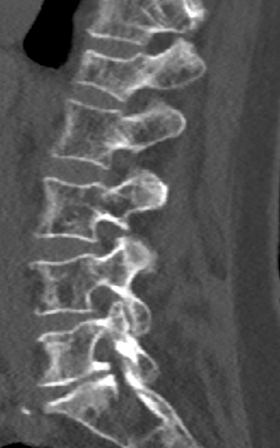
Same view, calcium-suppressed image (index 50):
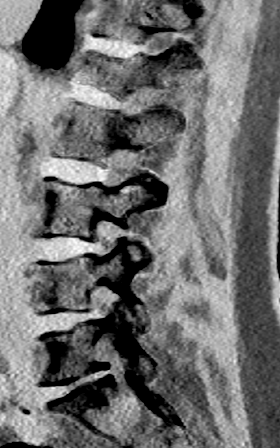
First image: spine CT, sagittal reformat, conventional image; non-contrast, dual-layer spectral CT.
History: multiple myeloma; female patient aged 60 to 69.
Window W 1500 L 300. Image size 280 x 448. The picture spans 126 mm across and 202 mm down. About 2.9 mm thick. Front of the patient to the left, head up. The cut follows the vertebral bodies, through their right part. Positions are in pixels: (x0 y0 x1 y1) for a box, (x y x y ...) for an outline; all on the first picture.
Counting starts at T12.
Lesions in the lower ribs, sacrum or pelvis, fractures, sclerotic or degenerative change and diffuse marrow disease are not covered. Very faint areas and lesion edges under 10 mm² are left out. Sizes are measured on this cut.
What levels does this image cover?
Vertebrae in view: T12 to L5.
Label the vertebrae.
T12: (86 0 204 47)
L1: (73 40 204 102)
L2: (51 99 185 168)
L3: (34 169 168 254)
L4: (32 237 152 334)
L5: (37 301 157 386)
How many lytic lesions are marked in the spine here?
Six focal lytic lesions.
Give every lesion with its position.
9 x 5 mm focal lytic lesion, at (119 1 130 19).
8 x 6 mm focal lytic lesion, in 3 parts (size of the first), (119 67 133 79), (84 66 96 80) and (104 62 116 77).
20 x 16 mm focal lytic lesion, at (73 110 109 150).
28 x 19 mm focal lytic lesion, in 2 parts (size of the first), outline (65 187 74 187 79 197 84 197 88 190 96 189 98 192 96 199 100 203 85 205 85 207 91 211 86 219 86 224 83 224 76 218 64 220 61 223 65 229 61 233 54 233 54 223 62 214 63 209 67 205 66 203 75 202 75 198 68 196 66 190 59 191) and (106 201 128 215).
21 x 17 mm focal lytic lesion, outline (77 261 79 263 79 270 87 274 92 282 89 287 85 289 86 284 84 282 81 284 78 283 84 277 80 272 71 277 69 282 72 287 72 299 70 305 67 306 61 302 56 295 56 282 67 278 69 274 65 270 56 269 52 271 51 269 52 267 61 268 64 265).
6 x 4 mm focal lytic lesion, at (72 338 81 349).